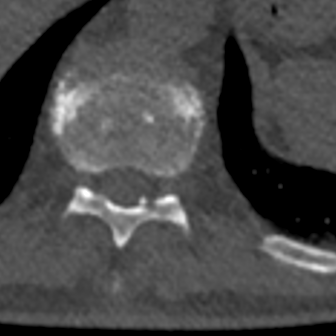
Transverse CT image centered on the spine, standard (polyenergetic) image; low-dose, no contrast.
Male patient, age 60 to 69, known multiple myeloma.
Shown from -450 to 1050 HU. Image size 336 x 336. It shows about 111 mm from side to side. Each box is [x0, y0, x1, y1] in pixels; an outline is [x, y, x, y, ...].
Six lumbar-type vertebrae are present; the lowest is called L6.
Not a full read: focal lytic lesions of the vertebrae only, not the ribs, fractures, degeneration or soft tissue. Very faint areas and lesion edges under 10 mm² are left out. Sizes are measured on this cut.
Thoracic spine.
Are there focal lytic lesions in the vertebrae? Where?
8 by 5 mm focal osteolytic lesion, at [109, 124, 131, 139].
Total: one focal osteolytic lesion.